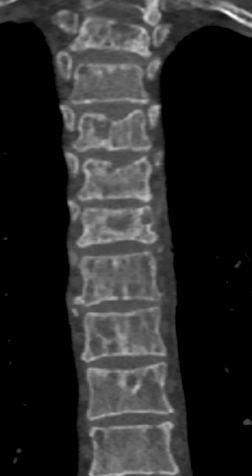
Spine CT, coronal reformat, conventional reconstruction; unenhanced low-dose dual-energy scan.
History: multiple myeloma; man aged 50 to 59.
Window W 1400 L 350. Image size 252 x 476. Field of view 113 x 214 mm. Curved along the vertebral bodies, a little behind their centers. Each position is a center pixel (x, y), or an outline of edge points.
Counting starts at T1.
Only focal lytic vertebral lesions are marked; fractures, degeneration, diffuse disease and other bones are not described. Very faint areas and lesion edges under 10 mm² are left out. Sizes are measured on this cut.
The image shows T1 to T10.
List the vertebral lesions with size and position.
[{"label": "osteolytic lesion", "size": "15 by 12 mm", "location": "seen as 2 separate areas, of which the first was measured, center (127, 18) and center (134, 2)"},
{"label": "osteolytic lesion", "size": "7 by 2 mm", "location": "center (99, 34)"},
{"label": "osteolytic lesion", "size": "6 by 3 mm", "location": "center (84, 68)"},
{"label": "osteolytic lesion", "size": "10 by 8 mm", "location": "center (102, 128)"},
{"label": "osteolytic lesion", "size": "8 by 4 mm", "location": "center (135, 131)"},
{"label": "osteolytic lesion", "size": "11 by 6 mm", "location": "center (107, 188)"},
{"label": "osteolytic lesion", "size": "10 by 7 mm", "location": "center (119, 223)"},
{"label": "osteolytic lesion", "size": "6 by 5 mm", "location": "center (146, 217)"},
{"label": "osteolytic lesion", "size": "9 by 4 mm", "location": "center (89, 290)"},
{"label": "osteolytic lesion", "size": "5 by 4 mm", "location": "center (116, 290)"},
{"label": "osteolytic lesion", "size": "6 by 5 mm", "location": "center (134, 290)"},
{"label": "osteolytic lesion", "size": "10 by 4 mm", "location": "center (146, 268)"},
{"label": "osteolytic lesion", "size": "10 by 7 mm", "location": "seen as 2 separate areas, of which the first was measured, center (105, 327) and center (95, 344)"},
{"label": "osteolytic lesion", "size": "5 by 4 mm", "location": "center (113, 347)"},
{"label": "osteolytic lesion", "size": "7 by 4 mm", "location": "center (134, 324)"},
{"label": "osteolytic lesion", "size": "8 by 3 mm", "location": "center (149, 321)"},
{"label": "osteolytic lesion", "size": "16 by 11 mm", "location": "seen as 2 separate areas, of which the first was measured, outline (148, 372) (153, 373) (150, 378) (157, 383) (162, 390) (158, 397) (158, 405) (156, 407) (153, 407) (150, 404) (150, 397) (148, 395) (137, 395) (141, 387) (141, 381) and center (131, 380)"},
{"label": "osteolytic lesion", "size": "8 by 4 mm", "location": "center (98, 437)"},
{"label": "osteolytic lesion", "size": "12 by 8 mm", "location": "center (155, 439)"}]